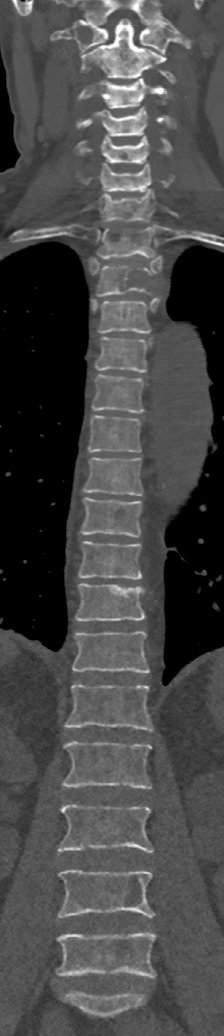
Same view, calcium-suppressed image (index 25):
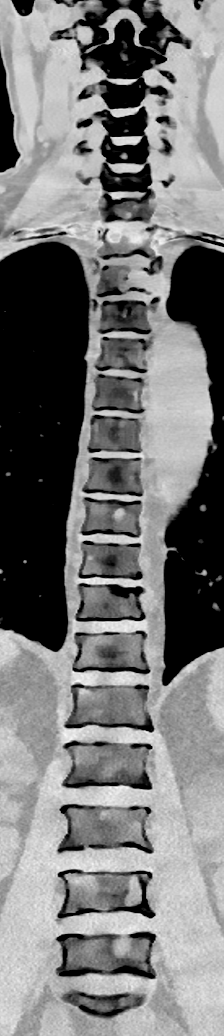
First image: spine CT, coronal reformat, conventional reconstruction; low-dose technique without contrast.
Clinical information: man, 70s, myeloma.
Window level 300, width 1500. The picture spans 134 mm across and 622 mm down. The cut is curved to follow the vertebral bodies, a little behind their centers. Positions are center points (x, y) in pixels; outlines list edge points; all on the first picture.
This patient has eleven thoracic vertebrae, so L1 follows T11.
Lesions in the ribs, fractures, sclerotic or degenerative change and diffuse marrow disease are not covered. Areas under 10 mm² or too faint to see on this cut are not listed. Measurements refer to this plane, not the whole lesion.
Levels shown: C1 to L5.
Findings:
| Label | Size on this cut | Position |
|---|---|---|
| lytic lesion | 13 x 9 mm | center (83, 34) |
| lytic lesion | 5 x 3 mm | center (123, 155) |
| lytic lesion | 8 x 6 mm | center (114, 236) |
| lytic lesion | 6 x 4 mm | center (135, 236) |
| lytic lesion | 19 x 12 mm | center (134, 280) |
| lytic lesion | 5 x 3 mm | center (135, 396) |
| lytic lesion | 7 x 5 mm | center (119, 513) |
| lytic lesion | 19 x 10 mm | center (133, 891) |
| lytic lesion | 11 x 8 mm | center (121, 947) |